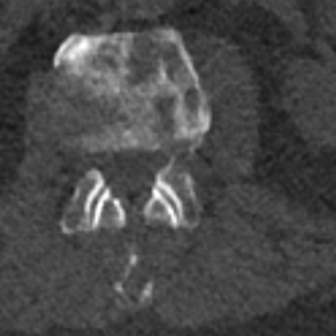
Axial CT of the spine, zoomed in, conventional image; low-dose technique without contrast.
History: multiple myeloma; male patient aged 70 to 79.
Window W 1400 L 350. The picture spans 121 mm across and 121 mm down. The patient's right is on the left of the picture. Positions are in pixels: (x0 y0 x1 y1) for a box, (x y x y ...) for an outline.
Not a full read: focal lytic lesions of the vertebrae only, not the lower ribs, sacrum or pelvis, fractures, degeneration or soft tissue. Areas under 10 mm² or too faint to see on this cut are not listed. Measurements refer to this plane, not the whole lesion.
Lumbar spine.
Vertebra: (53 30 211 232).
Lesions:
[{"label": "focal lytic lesion", "size": "1.0 x 0.6 cm", "location": "(125 269 143 295)", "density": "attenuation near 60 HU"},
{"label": "focal lytic lesion", "size": "2.0 x 1.4 cm", "location": "outline (137 38 147 38 163 48 173 47 176 58 175 61 169 62 160 53 155 55 153 52 147 59 151 64 151 71 137 83 132 83 133 69 129 62 132 56 138 55)", "density": "attenuation near 50 HU"},
{"label": "focal lytic lesion", "size": "0.7 x 0.4 cm", "location": "(185 90 197 107)"}]